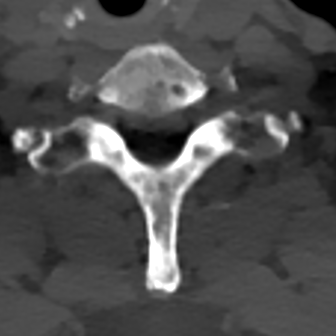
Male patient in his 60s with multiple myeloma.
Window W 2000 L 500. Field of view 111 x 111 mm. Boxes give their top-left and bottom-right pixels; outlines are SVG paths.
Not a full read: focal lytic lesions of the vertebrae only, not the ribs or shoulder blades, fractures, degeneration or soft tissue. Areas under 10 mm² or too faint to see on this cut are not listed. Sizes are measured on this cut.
Axial CT of the spine, zoomed in, 40 keV virtual monoenergetic image; low-dose, no contrast.
Cervical and thoracic spine.
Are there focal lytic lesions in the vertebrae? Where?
No focal lytic lesion is marked on this image.